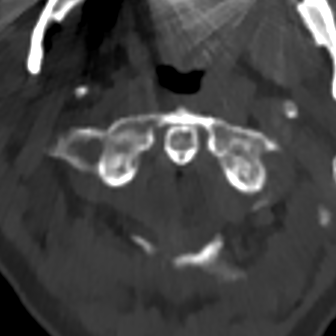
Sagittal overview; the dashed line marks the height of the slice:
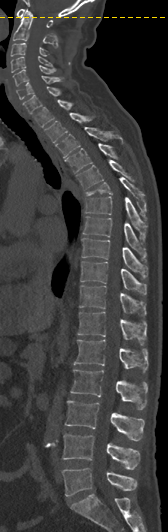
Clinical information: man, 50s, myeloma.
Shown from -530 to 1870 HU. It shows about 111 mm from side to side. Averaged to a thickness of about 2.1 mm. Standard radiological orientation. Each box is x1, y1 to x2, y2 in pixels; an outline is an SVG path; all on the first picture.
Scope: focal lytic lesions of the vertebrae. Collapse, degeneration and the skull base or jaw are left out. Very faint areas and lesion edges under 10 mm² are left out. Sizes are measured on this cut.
First image: transverse CT image centered on the spine, monoenergetic 40 keV image; non-contrast, dual-layer spectral CT.
The slice cuts parts of C1 and C2.
C1 lies at x1=49 y1=106 x2=276 y2=194.
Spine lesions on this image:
No lytic lesion was outlined on this cut.